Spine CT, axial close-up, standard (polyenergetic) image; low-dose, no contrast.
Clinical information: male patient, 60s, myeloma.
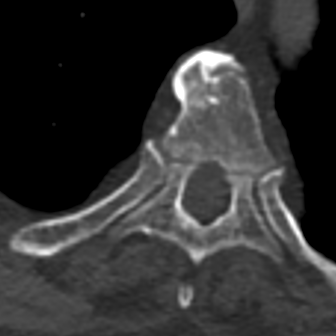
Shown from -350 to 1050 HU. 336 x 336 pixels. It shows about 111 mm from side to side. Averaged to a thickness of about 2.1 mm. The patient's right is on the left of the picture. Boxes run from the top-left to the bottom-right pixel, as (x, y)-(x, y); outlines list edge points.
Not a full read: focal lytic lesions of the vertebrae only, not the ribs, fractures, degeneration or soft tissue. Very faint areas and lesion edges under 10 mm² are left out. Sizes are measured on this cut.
Thoracic spine.
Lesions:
| Label | Size on this cut | Position |
|---|---|---|
| focal osteolytic lesion | 15 x 8 mm | (227, 108)-(251, 146) |
| focal osteolytic lesion | 5 x 4 mm | (247, 220)-(260, 233) |